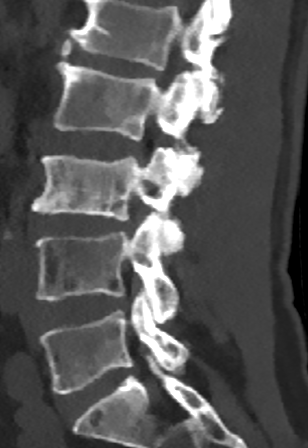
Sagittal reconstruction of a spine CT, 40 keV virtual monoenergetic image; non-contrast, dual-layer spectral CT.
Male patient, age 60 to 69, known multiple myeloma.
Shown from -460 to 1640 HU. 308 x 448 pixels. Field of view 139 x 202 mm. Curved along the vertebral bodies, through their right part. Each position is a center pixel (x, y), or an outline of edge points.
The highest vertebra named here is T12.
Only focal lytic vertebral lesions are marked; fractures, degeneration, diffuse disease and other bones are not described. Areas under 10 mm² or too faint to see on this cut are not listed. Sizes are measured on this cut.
Vertebrae in view: T12 to L5.
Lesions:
5 mm focal lytic lesion, at center (117, 204).
8 mm focal lytic lesion, at center (149, 187).
15 mm focal lytic lesion, at center (51, 269).
5 mm focal lytic lesion, at center (113, 284).